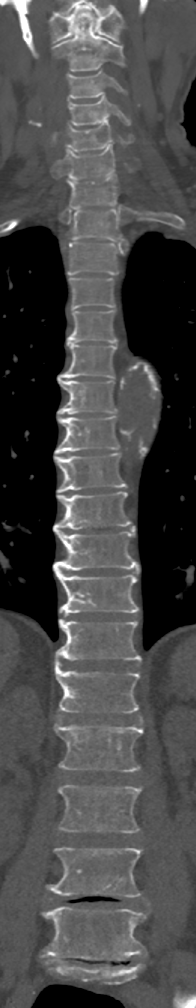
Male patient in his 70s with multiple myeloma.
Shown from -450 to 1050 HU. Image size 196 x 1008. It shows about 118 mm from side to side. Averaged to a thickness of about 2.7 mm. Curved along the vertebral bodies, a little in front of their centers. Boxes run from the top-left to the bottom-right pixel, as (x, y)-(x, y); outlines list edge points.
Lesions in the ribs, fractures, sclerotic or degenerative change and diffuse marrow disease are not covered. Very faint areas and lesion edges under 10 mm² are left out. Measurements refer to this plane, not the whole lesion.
Coronal CT reformat of the spine, standard (polyenergetic) image; unenhanced low-dose dual-energy scan.
Levels shown: C1 to L5.
Lesions:
| Finding | Size | Location |
|---|---|---|
| osteolytic lesion | 9 x 5 mm | (104, 52)-(118, 59) |
| osteolytic lesion | 9 x 7 mm, about 130 HU inside | (96, 129)-(107, 142) |
| osteolytic lesion | 8 x 3 mm | (104, 349)-(109, 361) |
| osteolytic lesion | 8 x 5 mm | (106, 589)-(116, 599) |